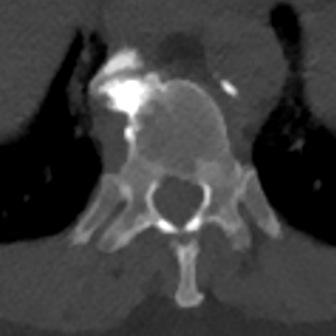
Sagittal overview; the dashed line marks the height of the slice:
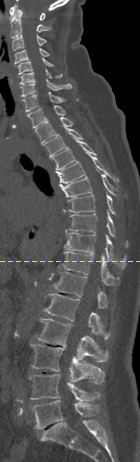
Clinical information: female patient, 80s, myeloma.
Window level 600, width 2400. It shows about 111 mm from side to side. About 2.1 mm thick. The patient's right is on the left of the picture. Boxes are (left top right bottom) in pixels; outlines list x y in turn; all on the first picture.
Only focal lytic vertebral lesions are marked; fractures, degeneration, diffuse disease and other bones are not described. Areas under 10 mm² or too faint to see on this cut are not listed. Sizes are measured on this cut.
First image: transverse CT image centered on the spine, monoenergetic 40 keV image; unenhanced low-dose dual-energy scan.
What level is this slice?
Levels in the slice: T10 and T11.
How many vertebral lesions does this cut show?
No lytic lesion is recorded on this cut.